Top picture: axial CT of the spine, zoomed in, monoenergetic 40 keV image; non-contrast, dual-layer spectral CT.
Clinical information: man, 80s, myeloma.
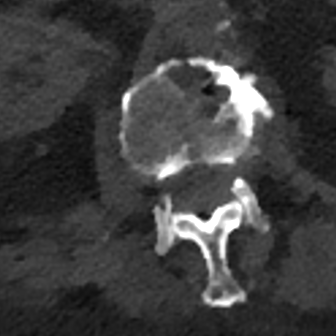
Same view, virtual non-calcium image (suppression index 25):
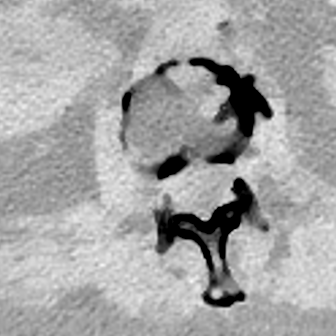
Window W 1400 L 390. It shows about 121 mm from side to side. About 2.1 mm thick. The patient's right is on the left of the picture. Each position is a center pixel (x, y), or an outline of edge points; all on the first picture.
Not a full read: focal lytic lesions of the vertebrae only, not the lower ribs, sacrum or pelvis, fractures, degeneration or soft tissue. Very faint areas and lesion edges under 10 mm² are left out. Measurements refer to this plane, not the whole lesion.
The slice lies in the lumbar spine.
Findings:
24 x 14 mm focal lytic lesion, outline (185, 64) (205, 69) (210, 74) (202, 84) (206, 85) (212, 82) (218, 87) (229, 90) (227, 99) (219, 105) (219, 110) (213, 116) (202, 116) (199, 111) (201, 105) (210, 100) (208, 97) (199, 92) (194, 94) (183, 89) (167, 76) (172, 66) (179, 67).
Total: one focal lytic lesion.